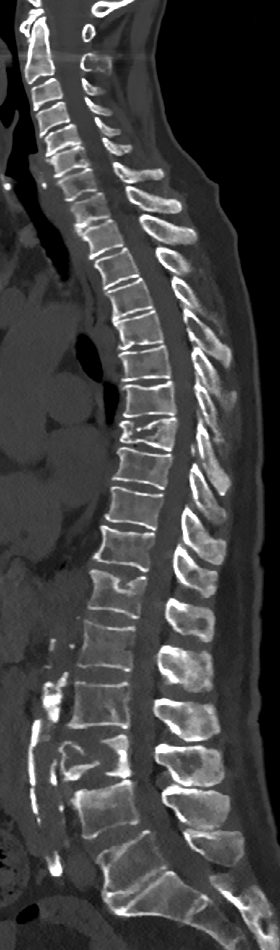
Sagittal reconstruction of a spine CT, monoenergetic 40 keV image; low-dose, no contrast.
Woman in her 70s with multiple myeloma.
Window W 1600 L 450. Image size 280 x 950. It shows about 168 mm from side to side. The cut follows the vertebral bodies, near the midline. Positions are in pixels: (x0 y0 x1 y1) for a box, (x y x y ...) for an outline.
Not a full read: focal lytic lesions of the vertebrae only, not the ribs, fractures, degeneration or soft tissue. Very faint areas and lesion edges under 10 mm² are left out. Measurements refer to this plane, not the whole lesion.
Levels shown: C1 to L5.
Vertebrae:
C1: (20 10 94 41); C2: (24 17 110 83); C3: (30 78 102 110); C4: (37 97 110 135); C5: (45 117 120 156); C6: (47 137 131 177); C7: (58 162 163 201); T1: (71 187 180 232); T2: (79 214 195 258); T3: (94 248 188 288); T4: (107 277 201 320); T5: (113 307 231 367); T6: (120 346 234 402); T7: (123 376 218 431); T8: (120 418 229 494); T9: (113 447 226 522); T10: (105 487 226 564); T11: (94 525 216 597); T12: (89 570 214 641); L1: (77 620 213 691); L2: (68 682 220 741); L3: (59 735 223 786); L4: (71 780 229 838); L5: (96 830 242 895)
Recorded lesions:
- Focal lytic lesion, 6 by 4 mm, at (35 87 44 93).
- Focal lytic lesion, 4 by 3 mm, at (58 132 62 138).
- Focal lytic lesion, 7 by 5 mm, at (74 153 84 161).
- Focal lytic lesion, 8 by 5 mm, at (74 180 86 188).
- Focal lytic lesion, 8 by 5 mm, at (85 205 96 214).
- Focal lytic lesion, 6 by 3 mm, at (131 335 139 340).
- Focal lytic lesion, 16 by 6 mm, at (188 319 205 338).
- Focal lytic lesion, 10 by 6 mm, at (159 388 170 402).
- Focal lytic lesion, 17 by 7 mm, at (130 427 156 440).
- Focal lytic lesion, 7 by 3 mm, at (128 452 133 462).
- Focal lytic lesion, 10 by 8 mm, at (141 456 156 469).
- Focal lytic lesion, 8 by 6 mm, at (102 547 112 559).
- Focal lytic lesion, 5 by 4 mm, at (113 539 120 545).
- Focal lytic lesion, 12 by 7 mm, at (97 589 110 604).
- Focal lytic lesion, 8 by 5 mm, at (198 618 206 629).
- Focal lytic lesion, 12 by 5 mm, at (116 702 125 719).
- Focal lytic lesion, 33 by 17 mm, outline (77 741 97 741 100 744 104 744 117 756 112 763 114 766 112 768 95 768 101 765 101 761 99 758 94 758 89 763 71 764 68 769 66 769 64 763 66 759 71 759 68 755 69 750 65 748 66 745 81 756 87 755 85 747 79 745).
- Focal lytic lesion, 17 by 12 mm, outline (177 752 180 752 183 755 187 756 191 754 197 754 198 760 201 762 200 767 197 767 190 773 186 773 181 767 181 761 177 758).